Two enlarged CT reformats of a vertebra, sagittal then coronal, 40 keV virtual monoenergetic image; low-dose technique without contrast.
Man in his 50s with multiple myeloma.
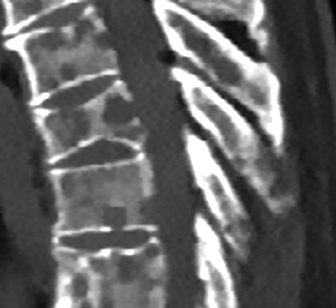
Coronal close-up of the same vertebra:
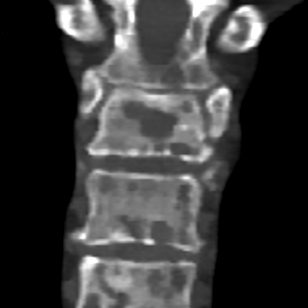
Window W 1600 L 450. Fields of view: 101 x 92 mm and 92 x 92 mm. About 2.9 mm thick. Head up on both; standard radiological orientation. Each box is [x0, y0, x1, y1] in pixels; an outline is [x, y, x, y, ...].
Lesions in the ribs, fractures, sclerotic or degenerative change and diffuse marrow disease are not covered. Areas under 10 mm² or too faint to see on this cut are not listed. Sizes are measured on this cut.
Region: thoracic spine.
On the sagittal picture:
Partly shown focal osteolytic lesion, at [23, 0, 41, 14].
8 x 5 mm focal osteolytic lesion, in 2 parts (size of the first), outline [56, 31, 64, 39, 61, 45, 52, 49, 39, 43, 46, 33] and [75, 19, 91, 39].
4 x 3 mm focal osteolytic lesion, at [62, 69, 74, 80].
12 x 9 mm focal osteolytic lesion, outline [63, 109, 83, 111, 90, 123, 84, 136, 72, 146, 62, 145, 62, 138, 71, 133, 71, 129, 62, 121, 60, 113].
15 x 11 mm focal osteolytic lesion, outline [116, 96, 133, 104, 139, 111, 137, 116, 117, 127, 125, 133, 134, 127, 141, 127, 142, 132, 133, 140, 114, 135, 104, 121, 107, 101].
10 x 7 mm focal osteolytic lesion, outline [100, 205, 121, 207, 125, 210, 126, 221, 122, 229, 115, 230, 102, 221, 101, 213, 95, 211].
7 x 5 mm focal osteolytic lesion, at [140, 201, 155, 222].
7 x 4 mm focal osteolytic lesion, at [72, 275, 87, 296].
8 x 7 mm focal osteolytic lesion, in 2 parts (size of the first), outline [122, 257, 131, 257, 138, 263, 138, 269, 131, 272, 135, 280, 133, 282, 122, 282, 117, 277, 117, 264] and [144, 245, 156, 259].
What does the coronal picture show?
26 x 11 mm focal osteolytic lesion, outline [129, 101, 136, 101, 149, 109, 175, 117, 177, 120, 169, 137, 163, 142, 166, 145, 185, 143, 197, 152, 172, 154, 168, 148, 156, 150, 154, 146, 162, 142, 143, 136, 137, 121, 125, 115, 125, 104].
22 x 8 mm focal osteolytic lesion, in 2 parts (size of the first), outline [122, 215, 130, 221, 142, 224, 162, 221, 175, 231, 184, 231, 187, 242, 156, 244, 151, 237, 150, 228, 145, 225, 140, 226, 141, 239, 136, 242, 119, 220] and [177, 185, 188, 203].
Partly shown focal osteolytic lesion, in 3 parts, outline [100, 281, 105, 282, 116, 293, 126, 295, 127, 302, 124, 307, 112, 307, 117, 300, 102, 289], [86, 295, 98, 307] and [96, 263, 105, 277].
7 x 5 mm focal osteolytic lesion, in 2 parts (size of the first), [170, 269, 185, 290] and [150, 277, 166, 294].
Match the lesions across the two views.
The lesion at [104, 96, 142, 140] (sagittal) is the one at [125, 101, 197, 154] (coronal): 12 mm front to back, 22 mm side to side, 16 mm tall.